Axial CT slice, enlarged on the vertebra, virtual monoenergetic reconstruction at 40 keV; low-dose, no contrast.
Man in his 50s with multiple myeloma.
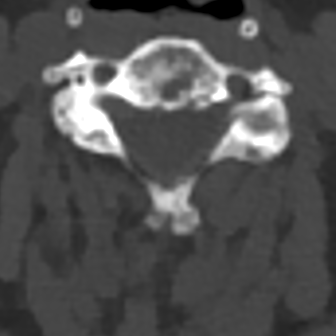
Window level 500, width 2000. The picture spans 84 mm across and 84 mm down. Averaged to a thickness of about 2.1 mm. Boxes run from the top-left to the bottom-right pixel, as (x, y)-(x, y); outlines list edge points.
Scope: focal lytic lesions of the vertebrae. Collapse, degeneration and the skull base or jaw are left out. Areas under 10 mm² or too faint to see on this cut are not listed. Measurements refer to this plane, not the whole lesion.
Region: cervical spine.
The slice passes through C4.
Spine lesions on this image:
Focal lytic lesion, 10 mm, at (160, 71)-(194, 97).
Summary: one focal lytic lesion.